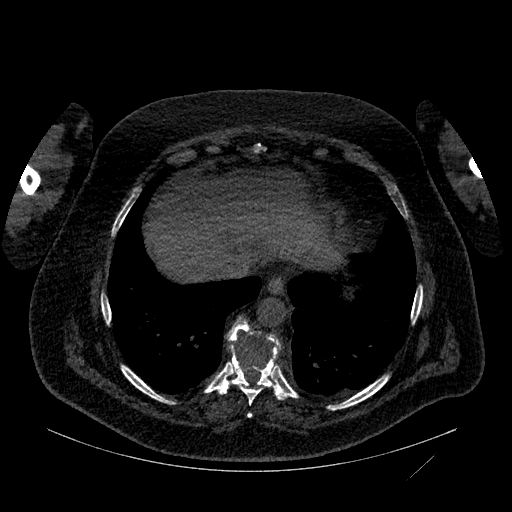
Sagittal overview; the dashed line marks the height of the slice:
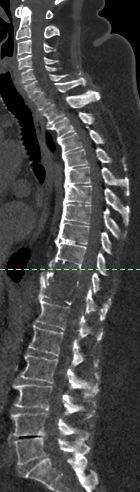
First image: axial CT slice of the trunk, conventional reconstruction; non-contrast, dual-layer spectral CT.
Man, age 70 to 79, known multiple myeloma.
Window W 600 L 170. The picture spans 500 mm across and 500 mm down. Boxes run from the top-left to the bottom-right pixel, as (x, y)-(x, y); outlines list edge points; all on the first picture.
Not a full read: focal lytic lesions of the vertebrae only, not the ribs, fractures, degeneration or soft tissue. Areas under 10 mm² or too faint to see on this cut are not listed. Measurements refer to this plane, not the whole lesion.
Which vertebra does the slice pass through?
The slice cuts parts of T9 and T10.
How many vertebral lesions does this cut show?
One osteolytic lesion.
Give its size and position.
45 x 35 mm osteolytic lesion, in 2 parts (size of the first), outline (239, 330) (243, 330) (247, 335) (262, 339) (265, 338) (265, 343) (269, 342) (273, 344) (270, 349) (271, 357) (263, 368) (255, 365) (246, 366) (245, 364) (244, 367) (241, 364) (239, 365) (240, 362) (236, 358) (233, 344) (238, 340) (237, 334) and (257, 328)-(269, 332).